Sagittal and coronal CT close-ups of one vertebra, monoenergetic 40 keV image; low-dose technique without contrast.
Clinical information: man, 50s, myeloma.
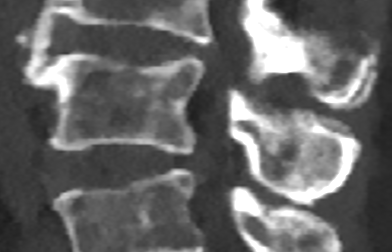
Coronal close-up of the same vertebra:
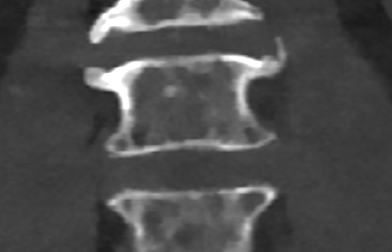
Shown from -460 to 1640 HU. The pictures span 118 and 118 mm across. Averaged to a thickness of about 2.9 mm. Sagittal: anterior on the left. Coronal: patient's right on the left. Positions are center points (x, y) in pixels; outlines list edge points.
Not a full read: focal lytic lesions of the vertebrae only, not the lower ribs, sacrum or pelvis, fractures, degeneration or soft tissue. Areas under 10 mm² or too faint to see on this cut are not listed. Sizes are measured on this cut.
Lumbar spine.
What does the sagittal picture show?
Partly shown lytic lesion, at center (133, 10).
4 mm lytic lesion, at center (340, 77).
8 mm lytic lesion, at center (94, 79).
12 mm lytic lesion, in 2 parts (size of the first), center (129, 112) and center (167, 130).
5 mm lytic lesion, at center (288, 152).
7 mm lytic lesion, in 2 parts (size of the first), center (81, 202) and center (88, 231).
26 mm lytic lesion, outline (157, 185) (172, 187) (178, 196) (187, 200) (174, 207) (179, 211) (176, 222) (180, 226) (191, 223) (189, 228) (195, 236) (194, 245) (178, 249) (170, 246) (136, 246) (139, 236) (137, 231) (148, 232) (155, 224) (149, 217) (149, 204) (127, 197) (127, 193) (144, 193) (151, 198) (156, 193) (150, 191).
5 mm lytic lesion, at center (308, 240).
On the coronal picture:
Partly shown lytic lesion, in 2 parts, center (158, 9) and center (205, 6).
24 mm lytic lesion, outline (143, 73) (152, 73) (155, 79) (162, 80) (159, 95) (163, 99) (177, 103) (203, 103) (199, 120) (153, 122) (146, 131) (148, 139) (158, 139) (166, 132) (178, 131) (186, 138) (184, 140) (146, 144) (135, 144) (132, 140) (131, 131) (138, 119) (134, 111) (134, 84).
7 mm lytic lesion, at center (199, 79).
5 mm lytic lesion, at center (252, 135).
13 mm lytic lesion, in 3 parts (size of the first), center (159, 220), center (188, 236) and center (212, 198).
8 mm lytic lesion, at center (251, 202).
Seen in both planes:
The lesion at center (94, 79) (sagittal) is the one at center (199, 79) (coronal): 7 mm front to back, 7 mm side to side, 5 mm tall.
The lesion at center (161, 217) (sagittal) is the one at center (251, 202) (coronal): 20 mm front to back, 7 mm side to side, 19 mm tall.